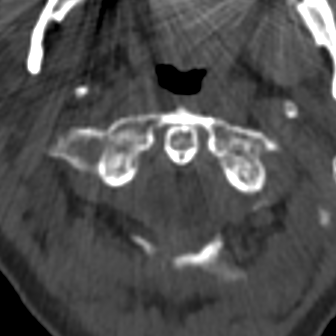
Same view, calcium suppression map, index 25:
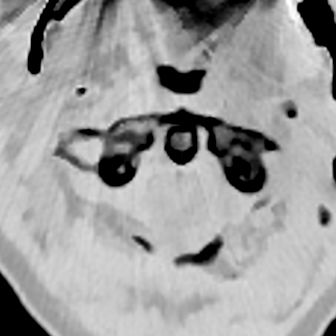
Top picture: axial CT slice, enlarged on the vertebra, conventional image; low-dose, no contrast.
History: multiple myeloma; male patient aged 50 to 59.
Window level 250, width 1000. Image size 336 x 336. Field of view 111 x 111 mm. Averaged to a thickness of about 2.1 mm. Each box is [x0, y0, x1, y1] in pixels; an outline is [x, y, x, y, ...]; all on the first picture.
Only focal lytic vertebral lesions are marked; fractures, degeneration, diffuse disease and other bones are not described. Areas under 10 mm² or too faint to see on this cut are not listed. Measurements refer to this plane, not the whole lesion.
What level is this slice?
The slice cuts parts of C1 and C2.
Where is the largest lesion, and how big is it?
No lytic lesion was outlined on this cut.